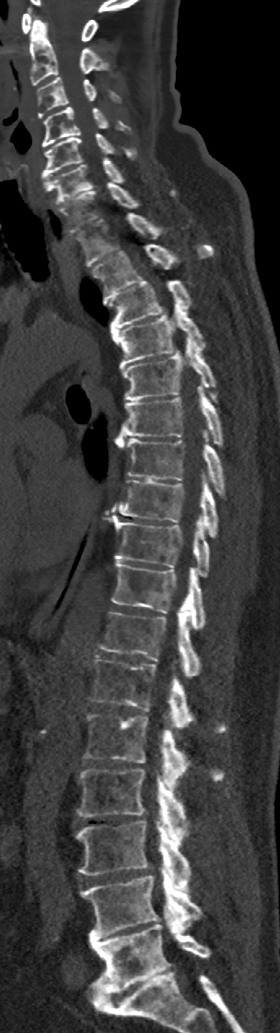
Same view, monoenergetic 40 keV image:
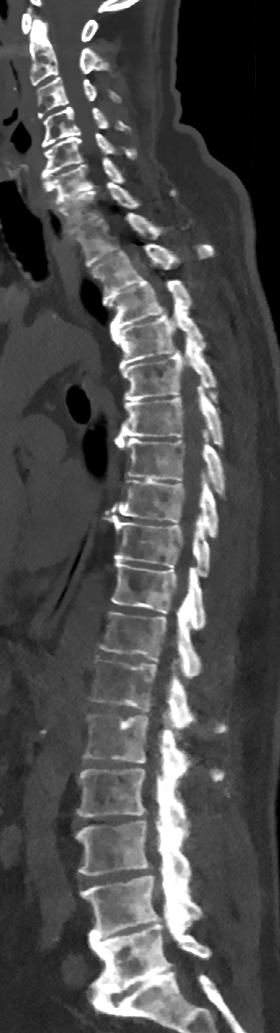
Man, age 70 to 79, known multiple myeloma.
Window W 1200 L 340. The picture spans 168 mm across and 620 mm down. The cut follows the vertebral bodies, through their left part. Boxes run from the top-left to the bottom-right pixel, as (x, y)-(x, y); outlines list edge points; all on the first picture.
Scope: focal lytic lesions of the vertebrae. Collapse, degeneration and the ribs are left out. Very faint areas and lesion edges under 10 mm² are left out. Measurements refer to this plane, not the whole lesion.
First image: sagittal CT reformat of the spine, conventional image; non-contrast, dual-layer spectral CT.
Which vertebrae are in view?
The image shows C1 to L5.
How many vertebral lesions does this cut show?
21 osteolytic lesions.
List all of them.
1.0 x 0.6 cm osteolytic lesion, at (36, 50)-(48, 63).
0.6 x 0.5 cm osteolytic lesion, at (40, 103)-(48, 112).
1.6 x 1.2 cm osteolytic lesion, at (51, 114)-(74, 138).
1.6 x 0.7 cm osteolytic lesion, at (53, 143)-(69, 164).
0.4 x 0.3 cm osteolytic lesion, at (68, 207)-(74, 212).
0.9 x 0.4 cm osteolytic lesion, at (82, 204)-(92, 214).
1.1 x 0.5 cm osteolytic lesion, at (85, 227)-(100, 238).
0.7 x 0.4 cm osteolytic lesion, at (135, 288)-(141, 298).
0.6 x 0.4 cm osteolytic lesion, at (134, 329)-(140, 337).
0.7 x 0.5 cm osteolytic lesion, in 3 parts (size of the first), (144, 367)-(151, 378), (142, 384)-(154, 391) and (154, 366)-(162, 376).
0.7 x 0.6 cm osteolytic lesion, at (134, 463)-(143, 472).
0.9 x 0.6 cm osteolytic lesion, at (136, 445)-(146, 458).
0.7 x 0.6 cm osteolytic lesion, at (158, 492)-(167, 501).
1.4 x 0.7 cm osteolytic lesion, at (128, 528)-(141, 549).
0.4 x 0.3 cm osteolytic lesion, at (159, 556)-(164, 561).
1.4 x 1.2 cm osteolytic lesion, at (129, 572)-(150, 593).
0.6 x 0.3 cm osteolytic lesion, at (117, 631)-(125, 636).
1.0 x 0.7 cm osteolytic lesion, at (94, 789)-(105, 804).
0.6 x 0.4 cm osteolytic lesion, at (105, 852)-(113, 860).
0.9 x 0.6 cm osteolytic lesion, at (119, 946)-(130, 959).
0.8 x 0.6 cm osteolytic lesion, at (129, 961)-(138, 971).